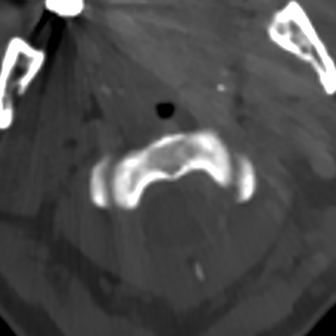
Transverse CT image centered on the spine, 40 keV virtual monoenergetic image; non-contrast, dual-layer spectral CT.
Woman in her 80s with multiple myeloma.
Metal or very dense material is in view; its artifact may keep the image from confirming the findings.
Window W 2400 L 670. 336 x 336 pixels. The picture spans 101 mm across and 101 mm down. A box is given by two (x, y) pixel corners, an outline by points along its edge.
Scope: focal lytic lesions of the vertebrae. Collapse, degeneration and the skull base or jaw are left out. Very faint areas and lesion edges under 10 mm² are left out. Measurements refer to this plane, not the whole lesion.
Levels in the slice: C1 and C2.
Recorded lesions:
No focal lytic lesion is marked on this image.